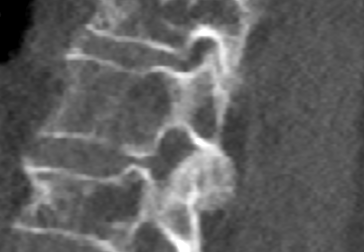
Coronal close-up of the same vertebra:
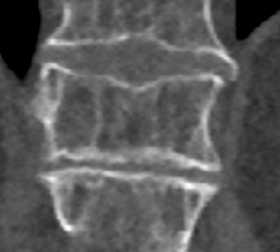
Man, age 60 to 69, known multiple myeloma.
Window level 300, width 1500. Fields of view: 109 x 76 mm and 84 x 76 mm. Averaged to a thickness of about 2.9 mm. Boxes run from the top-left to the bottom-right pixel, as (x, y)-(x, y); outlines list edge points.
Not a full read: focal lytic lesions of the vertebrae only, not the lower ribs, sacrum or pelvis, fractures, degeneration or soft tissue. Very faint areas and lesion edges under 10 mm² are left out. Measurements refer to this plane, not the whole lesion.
Spine CT, one level in sagittal and coronal reformats, conventional reconstruction; unenhanced low-dose dual-energy scan.
Region: thoracic and lumbar spine.
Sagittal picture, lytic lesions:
- Focal osteolytic lesion, partly visible, outline (139, 0) (160, 0) (162, 4) (170, 0) (186, 0) (189, 8) (203, 0) (221, 0) (235, 19) (220, 21) (214, 17) (199, 17) (192, 23) (175, 23) (166, 19) (163, 23) (167, 30) (183, 38) (179, 45) (172, 45) (150, 36) (141, 21) (134, 25) (132, 31) (125, 29) (125, 24) (132, 19) (132, 13) (141, 6).
- Focal osteolytic lesion, 26 x 13 mm, seen as 2 separate areas, of which the first was measured, (109, 72)-(166, 145) and outline (116, 72) (127, 73) (127, 78) (119, 87) (112, 83) (108, 85) (110, 92) (117, 93) (105, 97) (105, 104) (111, 107) (111, 112) (92, 114) (81, 129) (71, 127) (70, 123) (82, 113) (83, 103) (96, 93) (93, 88) (96, 80) (107, 78).
- Focal osteolytic lesion, 6 x 3 mm, at (37, 206)-(46, 225).
- Focal osteolytic lesion, 23 x 14 mm, at (80, 182)-(140, 237).
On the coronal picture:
- Focal osteolytic lesion, partly visible, seen as 6 separate areas, (120, 0)-(145, 30), (97, 0)-(115, 28), (163, 20)-(177, 42), (183, 0)-(203, 10), (77, 11)-(88, 26) and (154, 0)-(170, 11).
- Focal osteolytic lesion, 19 x 12 mm, at (54, 87)-(95, 148).
- Focal osteolytic lesion, 8 x 4 mm, at (103, 87)-(115, 114).
- Focal osteolytic lesion, 4 x 4 mm, at (126, 131)-(139, 144).
- Focal osteolytic lesion, 21 x 10 mm, outline (163, 87) (170, 91) (183, 90) (189, 102) (189, 111) (185, 116) (195, 124) (188, 131) (190, 138) (183, 143) (185, 152) (175, 149) (175, 140) (180, 134) (177, 125) (172, 120) (164, 121) (158, 114) (156, 103).
- Focal osteolytic lesion, 9 x 4 mm, at (72, 185)-(86, 215).
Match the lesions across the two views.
The lesion at (80, 182)-(140, 237) (sagittal) is the one at (72, 185)-(86, 215) (coronal): 18 mm front to back, 4 mm side to side, 17 mm tall.